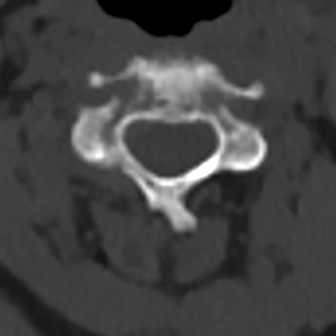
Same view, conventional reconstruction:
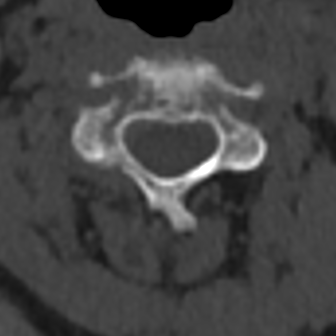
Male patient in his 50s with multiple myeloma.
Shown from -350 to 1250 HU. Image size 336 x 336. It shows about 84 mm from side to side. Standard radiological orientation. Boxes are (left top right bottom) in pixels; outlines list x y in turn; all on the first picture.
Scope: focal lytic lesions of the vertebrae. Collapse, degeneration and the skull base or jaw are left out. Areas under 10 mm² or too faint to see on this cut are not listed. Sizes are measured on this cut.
Top picture: axial CT slice, enlarged on the vertebra, virtual monoenergetic reconstruction at 40 keV; low-dose, no contrast.
The slice lies in the cervical spine.
The slice passes through C3.
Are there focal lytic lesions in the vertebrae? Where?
16 x 10 mm osteolytic lesion, outline (133 76 137 78 139 102 151 92 155 99 163 100 164 105 136 110 131 101 125 113 112 124 111 117 121 100 116 95 107 97 103 86 113 80 127 80). Osteolytic lesion, 6 x 5 mm, at (201 85 223 109).
Summary: two osteolytic lesions. Largest: 16 x 10 mm.